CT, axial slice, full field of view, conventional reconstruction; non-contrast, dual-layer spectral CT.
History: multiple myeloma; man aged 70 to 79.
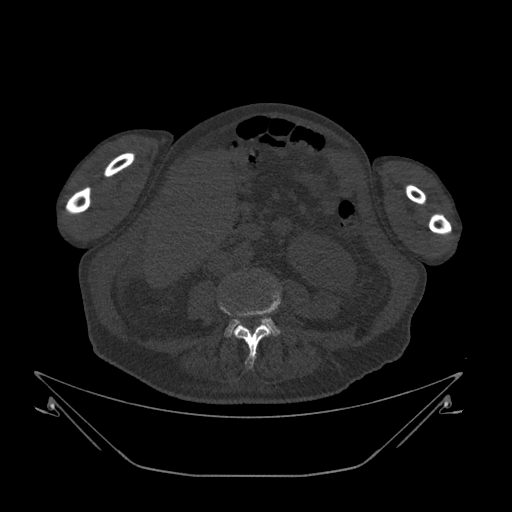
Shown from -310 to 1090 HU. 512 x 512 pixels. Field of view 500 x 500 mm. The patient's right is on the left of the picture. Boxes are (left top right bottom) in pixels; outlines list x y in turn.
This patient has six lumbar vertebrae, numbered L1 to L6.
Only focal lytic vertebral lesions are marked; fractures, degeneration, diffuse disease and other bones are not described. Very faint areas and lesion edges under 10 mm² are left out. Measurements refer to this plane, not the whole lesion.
Region: lumbar spine.
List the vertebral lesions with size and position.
No lytic lesion is recorded on this cut.